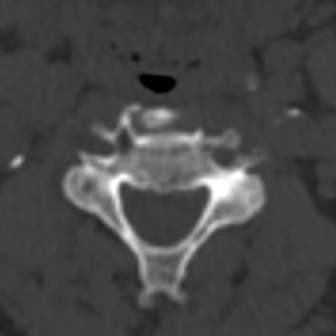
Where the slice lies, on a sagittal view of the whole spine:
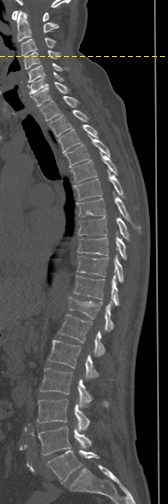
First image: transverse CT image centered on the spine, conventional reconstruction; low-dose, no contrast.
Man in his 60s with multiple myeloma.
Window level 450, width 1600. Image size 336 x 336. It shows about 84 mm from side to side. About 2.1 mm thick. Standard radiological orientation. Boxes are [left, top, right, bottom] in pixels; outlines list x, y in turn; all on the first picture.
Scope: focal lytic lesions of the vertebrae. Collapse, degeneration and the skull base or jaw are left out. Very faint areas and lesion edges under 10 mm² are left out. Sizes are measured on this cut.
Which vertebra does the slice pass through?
The slice cuts parts of C3 and C4.
Vertebra: [63, 118, 263, 303].
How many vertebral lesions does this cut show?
One lytic lesion.
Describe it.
- Lytic lesion, 5 mm, at [120, 130, 130, 150].